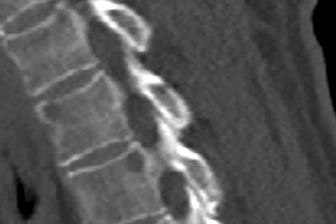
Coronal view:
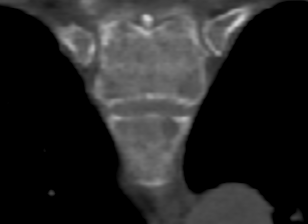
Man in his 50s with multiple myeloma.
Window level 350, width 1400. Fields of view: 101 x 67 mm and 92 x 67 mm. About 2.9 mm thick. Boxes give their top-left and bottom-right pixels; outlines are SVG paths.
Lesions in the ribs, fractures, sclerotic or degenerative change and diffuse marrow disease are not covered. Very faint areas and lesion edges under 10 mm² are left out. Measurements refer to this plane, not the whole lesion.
Spine CT, one level in sagittal and coronal reformats, conventional image; non-contrast, dual-layer spectral CT.
Region: thoracic spine.
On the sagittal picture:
- 0.4 x 0.3 cm lytic lesion, at x1=56 y1=14 x2=69 y2=23.
- 1.1 x 0.6 cm lytic lesion, at x1=44 y1=101 x2=76 y2=123.
- 0.6 x 0.6 cm lytic lesion, at x1=125 y1=152 x2=143 y2=171.
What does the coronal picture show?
- 0.6 x 0.5 cm lytic lesion, at x1=105 y1=81 x2=120 y2=98.
- 0.5 x 0.4 cm lytic lesion, at x1=179 y1=81 x2=194 y2=94.
- 0.7 x 0.5 cm lytic lesion, at x1=160 y1=117 x2=178 y2=140.
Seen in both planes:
The lesion at x1=44 y1=101 x2=76 y2=123 (sagittal) is the one at x1=160 y1=117 x2=178 y2=140 (coronal): 10 mm front to back, 6 mm side to side, 7 mm tall.